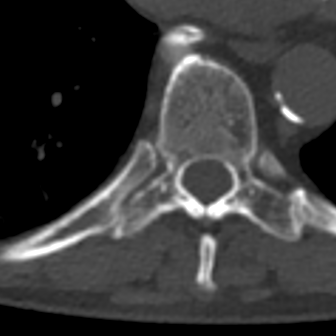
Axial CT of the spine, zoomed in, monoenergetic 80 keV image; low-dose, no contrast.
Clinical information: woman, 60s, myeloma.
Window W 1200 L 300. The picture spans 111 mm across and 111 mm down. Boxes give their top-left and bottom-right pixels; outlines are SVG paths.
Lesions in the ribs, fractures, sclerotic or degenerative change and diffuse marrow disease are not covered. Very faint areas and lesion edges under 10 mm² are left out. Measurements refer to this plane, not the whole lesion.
The slice lies in the thoracic spine.
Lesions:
[{"label": "focal lytic lesion", "size": "5 x 3 mm", "location": "x1=178 y1=151 x2=191 y2=160"},
{"label": "focal lytic lesion", "size": "8 x 6 mm", "location": "outline M236 120H241L245 124L243 129L248 135V140L244 144H239L237 137L229 129Z"}]